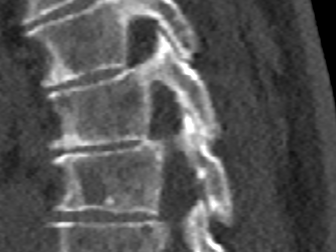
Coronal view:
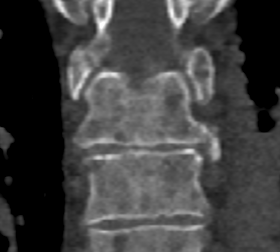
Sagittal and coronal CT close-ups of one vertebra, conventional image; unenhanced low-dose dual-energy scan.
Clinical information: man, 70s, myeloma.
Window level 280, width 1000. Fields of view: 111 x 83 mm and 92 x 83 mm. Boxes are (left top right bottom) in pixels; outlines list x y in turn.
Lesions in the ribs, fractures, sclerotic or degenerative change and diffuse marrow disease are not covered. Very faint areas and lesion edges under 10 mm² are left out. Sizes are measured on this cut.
Region: thoracic spine.
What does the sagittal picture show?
7 x 5 mm focal osteolytic lesion, at (118 91 139 107).
14 x 8 mm focal osteolytic lesion, at (76 165 107 203).
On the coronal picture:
- 6 x 5 mm focal osteolytic lesion, at (165 94 181 110).
- Partly shown focal osteolytic lesion, at (113 234 126 251).
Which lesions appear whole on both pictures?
Sagittal (118 91 139 107) matches coronal (165 94 181 110); AP 7 mm, transverse 5 mm, craniocaudal 5 mm.